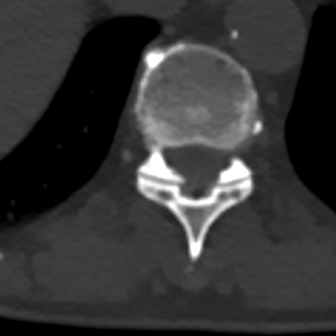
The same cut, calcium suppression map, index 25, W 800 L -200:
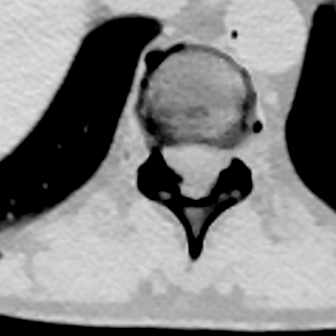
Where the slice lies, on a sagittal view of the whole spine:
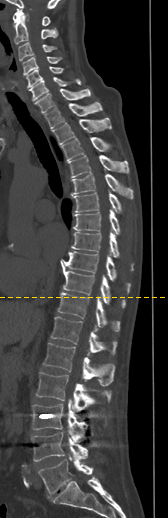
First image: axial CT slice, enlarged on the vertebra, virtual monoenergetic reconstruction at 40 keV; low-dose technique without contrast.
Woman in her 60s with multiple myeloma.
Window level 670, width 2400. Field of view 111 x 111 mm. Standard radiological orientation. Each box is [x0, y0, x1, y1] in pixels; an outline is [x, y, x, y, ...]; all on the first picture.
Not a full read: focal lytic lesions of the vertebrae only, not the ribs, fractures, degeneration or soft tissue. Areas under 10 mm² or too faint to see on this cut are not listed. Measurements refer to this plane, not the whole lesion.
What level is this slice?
The slice cuts parts of T10 and T11.
Vertebra: [135, 43, 261, 182].
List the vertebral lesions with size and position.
No focal lytic lesion is marked on this image.